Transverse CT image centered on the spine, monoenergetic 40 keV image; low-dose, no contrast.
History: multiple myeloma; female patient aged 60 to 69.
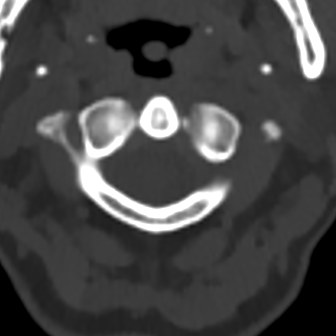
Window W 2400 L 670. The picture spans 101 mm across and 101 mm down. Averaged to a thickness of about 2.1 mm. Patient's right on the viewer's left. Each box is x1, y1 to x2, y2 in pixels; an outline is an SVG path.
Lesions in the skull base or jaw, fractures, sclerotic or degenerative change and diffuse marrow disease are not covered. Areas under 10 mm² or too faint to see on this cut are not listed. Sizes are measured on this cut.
Levels in the slice: C1 and C2.
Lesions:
No lytic lesion was outlined on this cut.